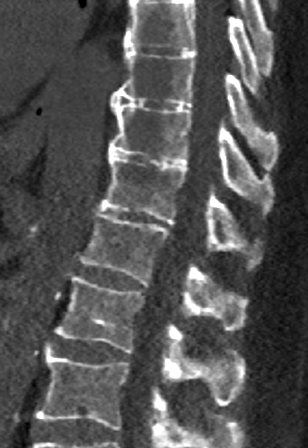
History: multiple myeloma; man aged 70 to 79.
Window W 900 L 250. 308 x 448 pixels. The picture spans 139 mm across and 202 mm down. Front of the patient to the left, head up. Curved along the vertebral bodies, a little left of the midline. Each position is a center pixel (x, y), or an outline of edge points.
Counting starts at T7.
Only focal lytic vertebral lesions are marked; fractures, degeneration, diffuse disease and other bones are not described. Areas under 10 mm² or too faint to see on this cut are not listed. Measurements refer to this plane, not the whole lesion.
Sagittal CT reformat of the spine, conventional image; low-dose technique without contrast.
The image shows T7 to L3.
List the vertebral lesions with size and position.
1.6 x 1.3 cm focal osteolytic lesion, outline (152, 12) (159, 15) (161, 19) (168, 20) (172, 23) (173, 28) (168, 32) (168, 40) (154, 42) (141, 39) (143, 25). 2.2 x 1.8 cm focal osteolytic lesion, outline (144, 57) (169, 60) (172, 63) (172, 75) (169, 81) (171, 91) (168, 96) (156, 98) (137, 95) (133, 68). Focal osteolytic lesion, 2.0 x 1.6 cm, outline (137, 110) (152, 113) (158, 118) (158, 130) (162, 140) (156, 145) (154, 151) (131, 149) (128, 144) (129, 139) (126, 134) (126, 127). Focal osteolytic lesion, 1.6 x 0.9 cm, outline (124, 164) (153, 168) (155, 173) (149, 182) (144, 183) (142, 186) (135, 185) (133, 182) (124, 180) (120, 177) (119, 172).
In all, four focal osteolytic lesions on this image.